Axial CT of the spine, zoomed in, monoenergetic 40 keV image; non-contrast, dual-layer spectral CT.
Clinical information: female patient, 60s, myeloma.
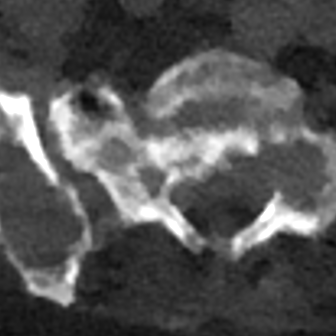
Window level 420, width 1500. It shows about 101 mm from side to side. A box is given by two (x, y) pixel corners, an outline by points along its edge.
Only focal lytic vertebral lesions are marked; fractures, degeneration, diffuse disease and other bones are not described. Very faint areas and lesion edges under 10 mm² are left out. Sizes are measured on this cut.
The slice lies in the lumbar spine.
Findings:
No lytic lesion was outlined on this cut.